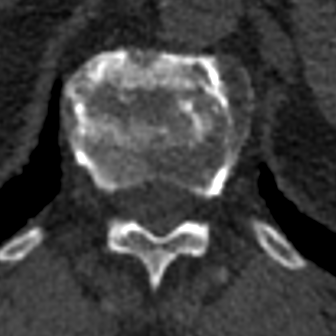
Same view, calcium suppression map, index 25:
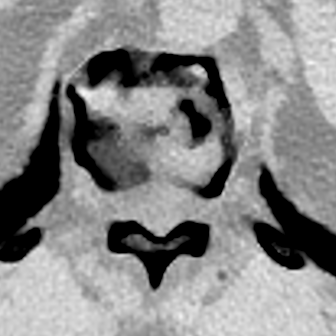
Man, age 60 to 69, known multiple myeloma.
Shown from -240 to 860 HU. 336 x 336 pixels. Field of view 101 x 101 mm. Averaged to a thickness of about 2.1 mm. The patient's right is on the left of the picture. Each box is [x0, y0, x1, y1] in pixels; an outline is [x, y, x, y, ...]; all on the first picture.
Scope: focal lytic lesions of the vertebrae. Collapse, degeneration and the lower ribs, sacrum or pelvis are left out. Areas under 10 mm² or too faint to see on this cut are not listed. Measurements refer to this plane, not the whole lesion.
Top picture: axial CT slice, enlarged on the vertebra, standard (polyenergetic) image; non-contrast, dual-layer spectral CT.
The slice lies in the thoracic and lumbar spine.
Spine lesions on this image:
1.8 x 1.2 cm lytic lesion, at [166, 136, 220, 179].